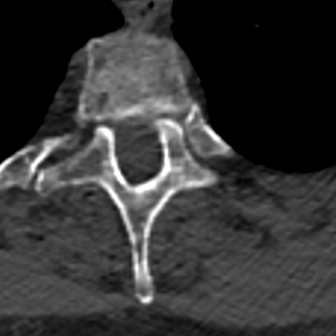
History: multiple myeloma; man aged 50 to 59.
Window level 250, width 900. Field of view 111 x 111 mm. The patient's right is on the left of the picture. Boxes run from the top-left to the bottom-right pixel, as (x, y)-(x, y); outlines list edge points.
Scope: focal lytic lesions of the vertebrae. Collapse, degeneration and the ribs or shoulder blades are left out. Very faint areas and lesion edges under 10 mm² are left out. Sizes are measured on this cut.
Axial CT of the spine, zoomed in, conventional reconstruction; low-dose technique without contrast.
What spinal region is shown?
Region: thoracic spine.
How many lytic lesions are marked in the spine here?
Two focal osteolytic lesions.
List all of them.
- 5 x 3 mm focal osteolytic lesion, at (94, 57)-(104, 68).
- 10 x 5 mm focal osteolytic lesion, at (159, 72)-(182, 94).